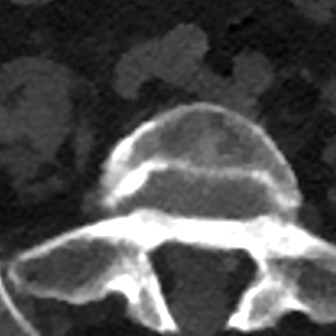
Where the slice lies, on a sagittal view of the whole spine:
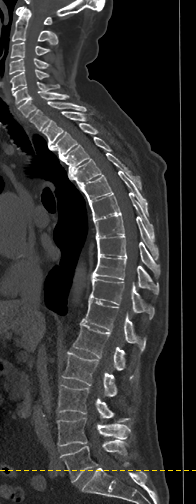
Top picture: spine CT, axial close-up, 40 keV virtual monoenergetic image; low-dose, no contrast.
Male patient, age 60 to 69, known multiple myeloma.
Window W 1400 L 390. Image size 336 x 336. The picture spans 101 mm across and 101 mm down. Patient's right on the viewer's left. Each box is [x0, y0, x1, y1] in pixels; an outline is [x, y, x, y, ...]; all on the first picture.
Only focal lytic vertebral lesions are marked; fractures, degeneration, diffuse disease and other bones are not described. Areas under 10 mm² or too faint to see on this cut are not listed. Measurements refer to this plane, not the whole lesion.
The slice passes through L5.
L5 lies at [102, 102, 300, 205].
Findings:
No lytic lesion was outlined on this cut.